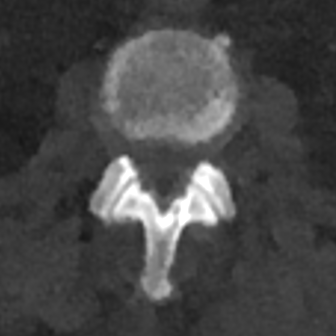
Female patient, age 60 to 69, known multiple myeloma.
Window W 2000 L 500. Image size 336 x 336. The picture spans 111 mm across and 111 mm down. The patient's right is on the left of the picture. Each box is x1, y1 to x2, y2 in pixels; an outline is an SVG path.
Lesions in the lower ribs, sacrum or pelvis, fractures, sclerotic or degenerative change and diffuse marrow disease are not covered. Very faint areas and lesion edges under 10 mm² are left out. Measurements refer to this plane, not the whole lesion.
Transverse CT image centered on the spine, monoenergetic 40 keV image; unenhanced low-dose dual-energy scan.
The slice lies in the lumbar spine.
Findings:
No lytic lesion was outlined on this cut.